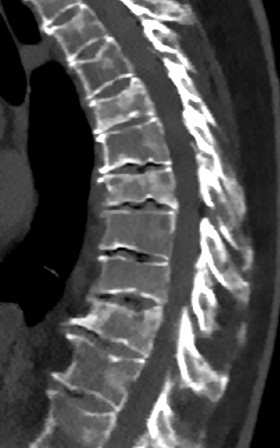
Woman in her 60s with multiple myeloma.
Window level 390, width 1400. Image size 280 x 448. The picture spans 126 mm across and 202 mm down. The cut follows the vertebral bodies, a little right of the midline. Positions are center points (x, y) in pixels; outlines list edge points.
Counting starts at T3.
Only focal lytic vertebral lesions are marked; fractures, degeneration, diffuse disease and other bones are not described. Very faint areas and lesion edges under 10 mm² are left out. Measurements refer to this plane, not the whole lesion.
Sagittal reconstruction of a spine CT, 40 keV virtual monoenergetic image; unenhanced low-dose dual-energy scan.
Levels shown: T3 to L1.
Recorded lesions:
1.3 x 0.8 cm osteolytic lesion, at center (69, 39). Osteolytic lesion, 1.2 x 0.6 cm, at center (90, 76). Partly visible osteolytic lesion, at center (59, 437).
Summary: three osteolytic lesions.